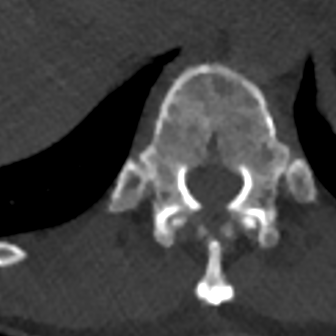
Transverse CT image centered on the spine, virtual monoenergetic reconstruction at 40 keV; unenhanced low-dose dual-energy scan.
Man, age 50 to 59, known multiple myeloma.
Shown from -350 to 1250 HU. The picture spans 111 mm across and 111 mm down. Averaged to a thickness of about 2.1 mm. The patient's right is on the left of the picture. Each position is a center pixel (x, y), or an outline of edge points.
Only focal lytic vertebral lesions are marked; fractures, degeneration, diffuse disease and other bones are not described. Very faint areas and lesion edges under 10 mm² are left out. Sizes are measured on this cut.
Region: thoracic spine.
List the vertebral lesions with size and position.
Lytic lesion, 9 by 4 mm, at center (212, 144). Lytic lesion, 8 by 5 mm, at center (221, 85).
Total: two lytic lesions.